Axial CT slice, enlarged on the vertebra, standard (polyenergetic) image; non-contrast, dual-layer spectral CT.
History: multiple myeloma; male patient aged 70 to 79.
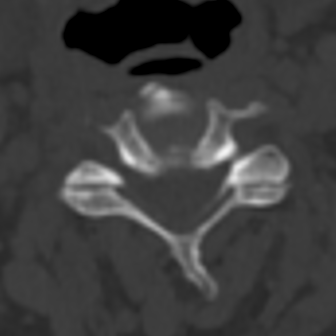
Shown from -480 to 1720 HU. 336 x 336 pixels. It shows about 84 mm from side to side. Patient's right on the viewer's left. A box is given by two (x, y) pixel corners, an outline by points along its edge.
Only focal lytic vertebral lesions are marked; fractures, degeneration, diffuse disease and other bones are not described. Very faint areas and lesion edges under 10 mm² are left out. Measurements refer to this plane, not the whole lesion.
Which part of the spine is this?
Cervical spine.
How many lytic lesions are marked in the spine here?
No lytic lesion is recorded on this cut.